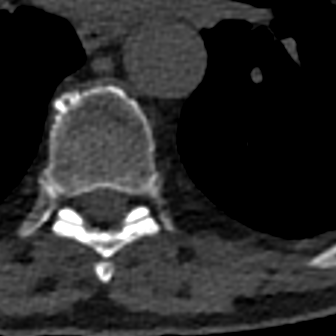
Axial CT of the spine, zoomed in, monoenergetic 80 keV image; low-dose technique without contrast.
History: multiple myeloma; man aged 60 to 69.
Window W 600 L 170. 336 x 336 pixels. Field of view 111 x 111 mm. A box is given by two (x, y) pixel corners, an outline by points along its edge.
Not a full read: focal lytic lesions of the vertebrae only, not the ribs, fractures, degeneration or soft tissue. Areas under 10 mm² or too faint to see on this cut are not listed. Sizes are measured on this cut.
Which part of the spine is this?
Region: thoracic spine.
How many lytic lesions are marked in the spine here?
One lytic lesion.
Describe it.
Lytic lesion, 10 x 4 mm, at (102, 104)-(128, 124).